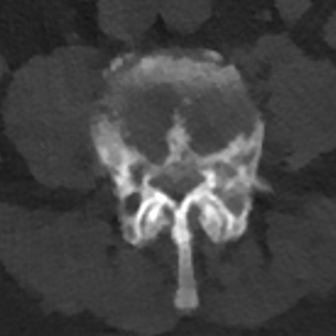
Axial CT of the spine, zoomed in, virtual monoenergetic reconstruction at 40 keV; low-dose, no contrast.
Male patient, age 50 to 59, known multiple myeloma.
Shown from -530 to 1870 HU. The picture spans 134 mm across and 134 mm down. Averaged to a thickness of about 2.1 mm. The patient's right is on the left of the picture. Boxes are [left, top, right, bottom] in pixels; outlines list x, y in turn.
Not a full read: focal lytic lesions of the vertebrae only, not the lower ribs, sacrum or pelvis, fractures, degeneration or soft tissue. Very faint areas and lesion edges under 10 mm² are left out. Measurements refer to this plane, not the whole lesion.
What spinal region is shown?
Region: lumbar spine.
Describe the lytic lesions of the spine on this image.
- Focal lytic lesion, 6 mm, at [125, 197, 136, 211].
- Focal lytic lesion, 7 mm, at [132, 167, 141, 184].
- Focal lytic lesion, 5 mm, at [245, 151, 253, 162].